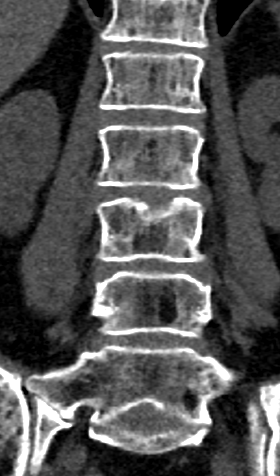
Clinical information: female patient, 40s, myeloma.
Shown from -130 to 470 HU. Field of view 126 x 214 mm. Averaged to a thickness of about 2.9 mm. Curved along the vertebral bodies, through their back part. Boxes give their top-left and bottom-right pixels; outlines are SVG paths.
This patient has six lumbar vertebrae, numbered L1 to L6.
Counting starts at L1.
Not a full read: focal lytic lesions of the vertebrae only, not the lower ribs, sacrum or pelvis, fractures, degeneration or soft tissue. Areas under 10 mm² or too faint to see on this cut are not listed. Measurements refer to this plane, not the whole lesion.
Spine CT, coronal reformat, standard (polyenergetic) image; low-dose technique without contrast.
The image shows L1 to L6.
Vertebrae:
L1: x1=100 y1=0 x2=207 y2=46
L2: x1=100 y1=53 x2=204 y2=112
L3: x1=96 y1=126 x2=203 y2=189
L4: x1=96 y1=198 x2=203 y2=261
L5: x1=91 y1=272 x2=210 y2=336
L6: x1=26 y1=347 x2=233 y2=423
Recorded lesions:
[{"label": "lytic lesion", "size": "12 by 4 mm", "location": "x1=148 y1=65 x2=158 y2=92"},
{"label": "lytic lesion", "size": "5 by 4 mm", "location": "x1=146 y1=140 x2=155 y2=149"},
{"label": "lytic lesion", "size": "6 by 3 mm", "location": "x1=181 y1=146 x2=188 y2=157"},
{"label": "lytic lesion", "size": "7 by 4 mm", "location": "x1=110 y1=218 x2=119 y2=233"},
{"label": "lytic lesion", "size": "7 by 4 mm", "location": "x1=133 y1=236 x2=143 y2=249"},
{"label": "lytic lesion", "size": "4 by 3 mm", "location": "x1=114 y1=292 x2=122 y2=300"},
{"label": "lytic lesion", "size": "14 by 8 mm", "location": "x1=159 y1=294 x2=177 y2=324"},
{"label": "lytic lesion", "size": "14 by 9 mm", "location": "x1=68 y1=374 x2=97 y2=395"},
{"label": "lytic lesion", "size": "9 by 7 mm", "location": "x1=182 y1=390 x2=197 y2=409"}]